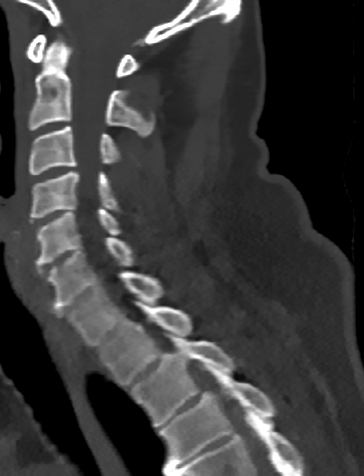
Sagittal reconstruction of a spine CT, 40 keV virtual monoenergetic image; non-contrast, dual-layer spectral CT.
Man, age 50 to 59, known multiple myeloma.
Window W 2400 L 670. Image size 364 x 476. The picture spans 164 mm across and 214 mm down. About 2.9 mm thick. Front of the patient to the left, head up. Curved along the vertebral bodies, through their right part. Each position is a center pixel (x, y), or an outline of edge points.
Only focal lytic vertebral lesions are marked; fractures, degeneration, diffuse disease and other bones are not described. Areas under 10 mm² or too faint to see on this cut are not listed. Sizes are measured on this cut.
Vertebrae in view: C1 to T4.
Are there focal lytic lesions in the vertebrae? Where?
Focal osteolytic lesion, partly visible, at center (228, 469).